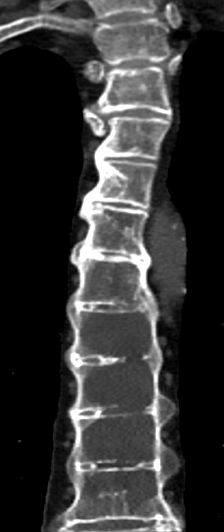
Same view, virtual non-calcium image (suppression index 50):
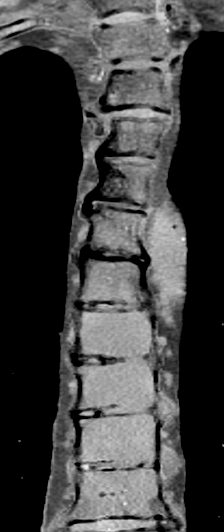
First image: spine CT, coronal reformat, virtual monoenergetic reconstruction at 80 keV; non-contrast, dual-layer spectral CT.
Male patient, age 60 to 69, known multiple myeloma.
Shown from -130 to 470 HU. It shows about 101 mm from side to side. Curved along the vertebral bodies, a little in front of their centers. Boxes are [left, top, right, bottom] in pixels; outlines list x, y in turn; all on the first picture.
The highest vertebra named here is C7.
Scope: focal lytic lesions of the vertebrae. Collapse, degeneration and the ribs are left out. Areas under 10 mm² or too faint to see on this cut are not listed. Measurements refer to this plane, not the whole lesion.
Vertebrae in view: C7 to T11.
Recorded lesions:
| Label | Size on this cut | Position |
|---|---|---|
| focal osteolytic lesion | 10 x 5 mm | [130, 181, 144, 200] |
| focal osteolytic lesion | 16 x 7 mm | outline [105, 210, 114, 213, 126, 213, 139, 216, 140, 219, 138, 220, 135, 218, 131, 226, 125, 225, 122, 228, 119, 228, 117, 222, 113, 220, 113, 217] |
| focal osteolytic lesion | 49 x 33 mm | outline [136, 311, 144, 314, 151, 327, 151, 344, 142, 359, 153, 377, 153, 397, 149, 404, 130, 410, 118, 404, 93, 404, 82, 392, 91, 369, 122, 363, 125, 356, 94, 353, 82, 343, 80, 330, 90, 313] |
| focal osteolytic lesion | 35 x 22 mm | outline [134, 414, 150, 415, 153, 419, 151, 459, 118, 462, 115, 458, 87, 457, 82, 445, 85, 428, 97, 419] |
| focal osteolytic lesion | 22 x 20 mm | in 2 parts (size of the first), outline [140, 469, 155, 472, 157, 492, 152, 497, 143, 500, 137, 511, 131, 513, 128, 510, 128, 490, 126, 487, 115, 490, 114, 472] and [82, 472, 109, 500] |